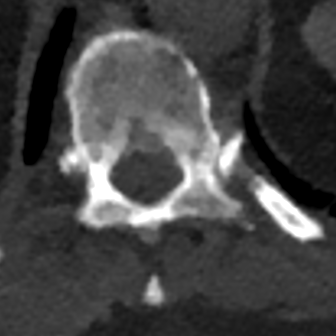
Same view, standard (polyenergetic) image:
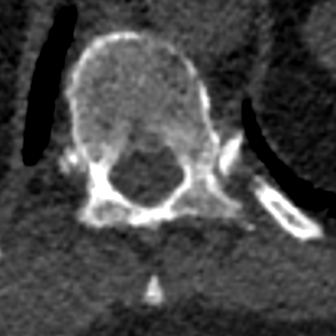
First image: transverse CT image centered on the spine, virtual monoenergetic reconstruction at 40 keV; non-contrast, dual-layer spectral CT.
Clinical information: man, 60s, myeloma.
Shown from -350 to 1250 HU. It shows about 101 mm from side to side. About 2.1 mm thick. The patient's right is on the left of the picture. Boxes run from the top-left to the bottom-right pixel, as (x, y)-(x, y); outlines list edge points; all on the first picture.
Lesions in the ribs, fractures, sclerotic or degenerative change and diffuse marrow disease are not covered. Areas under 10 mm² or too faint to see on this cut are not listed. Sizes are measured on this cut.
Region: thoracic spine.
Recorded lesions:
Focal lytic lesion, 7 x 3 mm, at (129, 120)-(140, 140).
In all, one focal lytic lesion on this image.